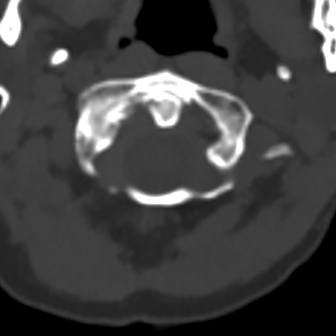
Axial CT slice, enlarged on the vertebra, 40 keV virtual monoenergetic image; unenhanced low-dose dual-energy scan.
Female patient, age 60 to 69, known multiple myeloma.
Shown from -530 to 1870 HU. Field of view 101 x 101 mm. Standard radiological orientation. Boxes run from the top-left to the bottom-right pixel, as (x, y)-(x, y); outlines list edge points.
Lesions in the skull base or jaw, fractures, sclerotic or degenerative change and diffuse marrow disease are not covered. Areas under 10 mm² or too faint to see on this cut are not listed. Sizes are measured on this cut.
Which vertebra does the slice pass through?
Levels in the slice: C1 and C2.
Vertebra: (76, 72)-(291, 206).
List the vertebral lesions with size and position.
No lytic lesion was outlined on this cut.